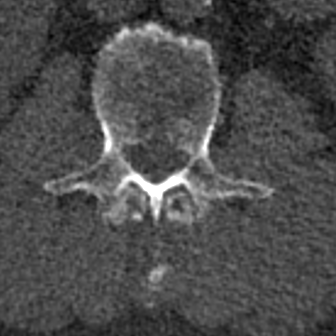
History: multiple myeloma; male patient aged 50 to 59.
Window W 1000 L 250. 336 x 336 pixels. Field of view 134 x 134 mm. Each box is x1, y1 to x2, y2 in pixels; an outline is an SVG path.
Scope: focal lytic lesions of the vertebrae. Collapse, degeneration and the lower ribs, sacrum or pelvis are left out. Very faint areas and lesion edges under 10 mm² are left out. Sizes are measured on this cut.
Axial CT of the spine, zoomed in, conventional reconstruction; unenhanced low-dose dual-energy scan.
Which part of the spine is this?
Lumbar spine.
The slice cuts parts of L2 and L3.
The vertebra's cross-section is at x1=43 y1=22 x2=272 y2=219.
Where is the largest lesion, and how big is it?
No lytic lesion was outlined on this cut.